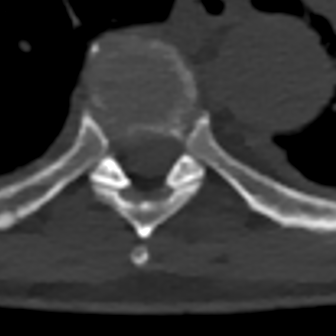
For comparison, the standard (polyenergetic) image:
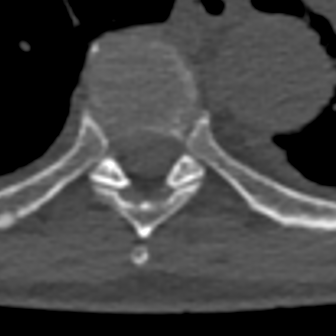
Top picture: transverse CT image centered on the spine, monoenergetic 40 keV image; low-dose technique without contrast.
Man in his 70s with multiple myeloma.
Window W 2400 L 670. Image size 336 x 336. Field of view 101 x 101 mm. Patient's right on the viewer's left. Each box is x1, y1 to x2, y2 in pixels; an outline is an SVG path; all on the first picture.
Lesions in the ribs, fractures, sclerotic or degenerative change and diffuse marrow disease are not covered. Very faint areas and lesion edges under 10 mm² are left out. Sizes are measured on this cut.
Thoracic spine.
Levels in the slice: T6 and T7.
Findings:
No focal lytic lesion is marked on this image.